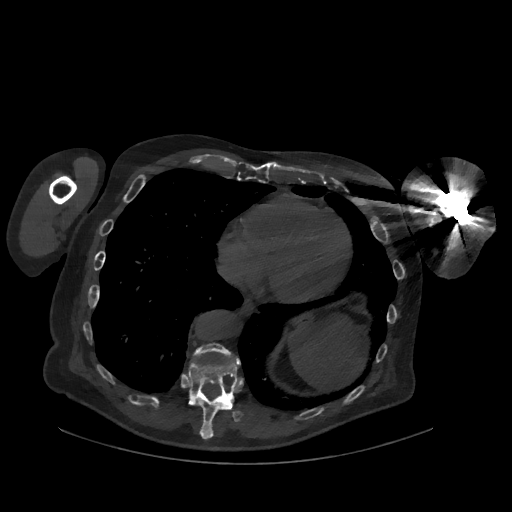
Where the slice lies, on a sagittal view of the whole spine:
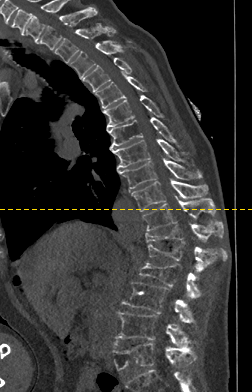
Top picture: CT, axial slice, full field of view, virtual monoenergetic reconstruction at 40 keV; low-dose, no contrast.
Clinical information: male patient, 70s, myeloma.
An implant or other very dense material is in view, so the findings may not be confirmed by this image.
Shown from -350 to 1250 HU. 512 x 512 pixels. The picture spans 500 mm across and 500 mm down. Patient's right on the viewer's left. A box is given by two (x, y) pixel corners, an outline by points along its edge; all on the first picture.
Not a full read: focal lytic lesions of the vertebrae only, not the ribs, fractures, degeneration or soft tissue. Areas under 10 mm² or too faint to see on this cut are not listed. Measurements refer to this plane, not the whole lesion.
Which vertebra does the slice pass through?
Levels in the slice: T10 and T11.
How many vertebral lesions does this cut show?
Two osteolytic lesions.
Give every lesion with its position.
- Osteolytic lesion, 8 mm, at (193, 383)-(198, 390).
- Osteolytic lesion, 18 mm, at (223, 374)-(234, 392).